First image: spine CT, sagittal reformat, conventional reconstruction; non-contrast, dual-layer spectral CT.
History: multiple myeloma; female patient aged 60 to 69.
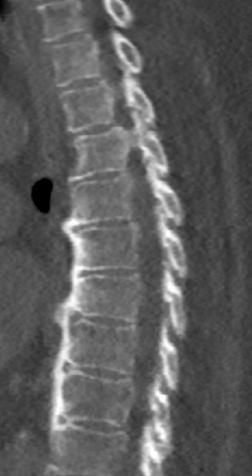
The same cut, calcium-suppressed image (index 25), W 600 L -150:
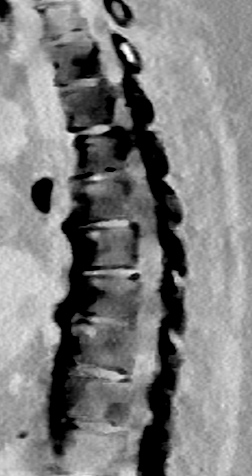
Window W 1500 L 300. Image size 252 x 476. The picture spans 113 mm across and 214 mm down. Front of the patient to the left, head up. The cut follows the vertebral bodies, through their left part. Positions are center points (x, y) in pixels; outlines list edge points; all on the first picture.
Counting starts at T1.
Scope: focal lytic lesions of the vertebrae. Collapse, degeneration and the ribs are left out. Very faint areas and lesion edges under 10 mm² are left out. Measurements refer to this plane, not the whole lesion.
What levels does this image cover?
The image shows T1 to T10.
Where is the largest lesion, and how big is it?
1.0 x 0.5 cm focal osteolytic lesion, at center (58, 13).
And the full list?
- 1.0 x 0.5 cm focal osteolytic lesion, at center (58, 13).
- 0.5 x 0.2 cm focal osteolytic lesion, at center (92, 332).